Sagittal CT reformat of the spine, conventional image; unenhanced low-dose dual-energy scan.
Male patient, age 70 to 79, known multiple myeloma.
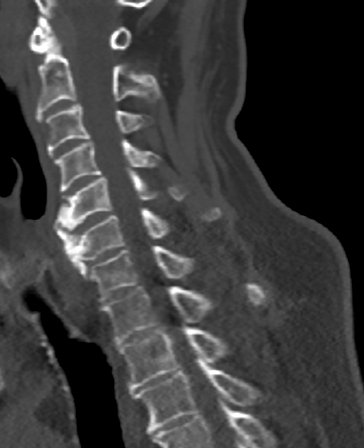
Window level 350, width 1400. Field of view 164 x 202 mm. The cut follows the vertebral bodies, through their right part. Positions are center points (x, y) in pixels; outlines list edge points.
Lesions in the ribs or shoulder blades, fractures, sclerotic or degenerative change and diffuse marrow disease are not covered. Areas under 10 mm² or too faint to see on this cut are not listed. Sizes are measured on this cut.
The image shows C1 to T4.
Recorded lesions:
- 7 x 2 mm focal lytic lesion, at center (49, 76).
- 6 x 4 mm focal lytic lesion, at center (87, 203).
- 7 x 6 mm focal lytic lesion, at center (156, 350).
- 6 x 4 mm focal lytic lesion, at center (184, 405).